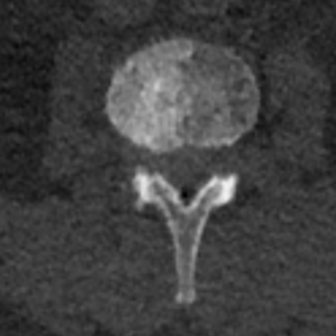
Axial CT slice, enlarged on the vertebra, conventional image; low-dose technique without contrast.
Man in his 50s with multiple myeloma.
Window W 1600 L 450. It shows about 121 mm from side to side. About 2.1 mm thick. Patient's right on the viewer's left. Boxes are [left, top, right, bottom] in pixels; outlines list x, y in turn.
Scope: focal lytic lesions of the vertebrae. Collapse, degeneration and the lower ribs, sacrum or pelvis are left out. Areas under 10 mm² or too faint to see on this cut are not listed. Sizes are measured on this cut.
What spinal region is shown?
Lumbar spine.
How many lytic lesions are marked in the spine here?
Two osteolytic lesions.
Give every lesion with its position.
Osteolytic lesion, 5 mm, at [192, 51, 204, 64].
Osteolytic lesion, 5 mm, at [233, 79, 245, 91].